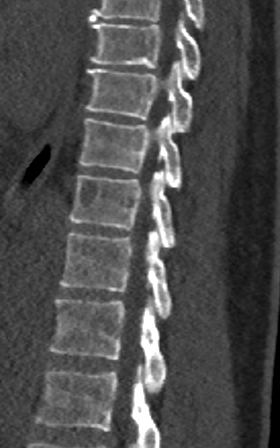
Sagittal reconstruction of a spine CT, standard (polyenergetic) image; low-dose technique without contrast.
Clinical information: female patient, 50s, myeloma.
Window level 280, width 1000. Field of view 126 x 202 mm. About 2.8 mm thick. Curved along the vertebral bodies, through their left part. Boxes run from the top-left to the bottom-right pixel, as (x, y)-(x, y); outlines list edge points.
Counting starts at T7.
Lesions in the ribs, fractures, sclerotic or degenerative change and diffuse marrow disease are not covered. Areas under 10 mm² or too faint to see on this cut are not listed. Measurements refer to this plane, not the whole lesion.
Vertebrae in view: T7 to L2.
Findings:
| Finding | Size | Location |
|---|---|---|
| focal lytic lesion | 1.2 x 0.7 cm | (80, 181)-(97, 206) |